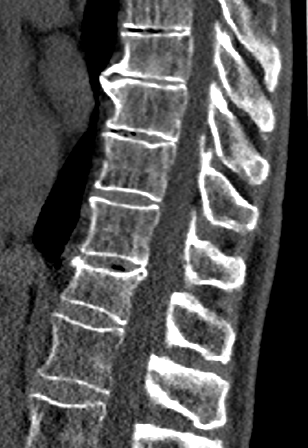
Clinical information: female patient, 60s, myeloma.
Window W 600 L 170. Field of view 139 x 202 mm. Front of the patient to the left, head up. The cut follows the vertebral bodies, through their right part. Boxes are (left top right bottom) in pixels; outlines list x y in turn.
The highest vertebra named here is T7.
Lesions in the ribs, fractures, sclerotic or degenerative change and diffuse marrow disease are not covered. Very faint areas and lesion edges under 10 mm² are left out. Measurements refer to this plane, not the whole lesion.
Sagittal CT reformat of the spine, conventional reconstruction; low-dose technique without contrast.
Vertebrae in view: T7 to L2.
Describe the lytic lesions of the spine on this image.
[{"label": "osteolytic lesion", "size": "partly visible", "location": "(42 406 66 447)"}]